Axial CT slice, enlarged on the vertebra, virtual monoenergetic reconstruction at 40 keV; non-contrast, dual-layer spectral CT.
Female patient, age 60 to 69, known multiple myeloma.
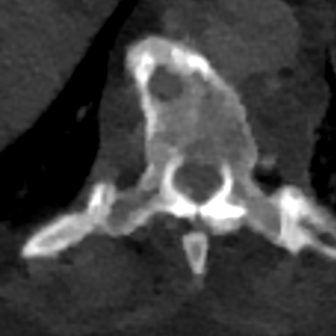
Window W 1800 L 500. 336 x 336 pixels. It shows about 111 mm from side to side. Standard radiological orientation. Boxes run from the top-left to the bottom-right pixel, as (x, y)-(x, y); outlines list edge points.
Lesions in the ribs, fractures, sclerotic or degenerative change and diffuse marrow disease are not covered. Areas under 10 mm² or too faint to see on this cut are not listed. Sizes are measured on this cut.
The slice lies in the thoracic spine.
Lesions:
1.2 x 1.0 cm lytic lesion, at (148, 66)-(182, 101). Lytic lesion, 0.9 x 0.6 cm, at (225, 123)-(244, 145).
In all, two lytic lesions on this image. Largest: 1.2 x 1.0 cm.